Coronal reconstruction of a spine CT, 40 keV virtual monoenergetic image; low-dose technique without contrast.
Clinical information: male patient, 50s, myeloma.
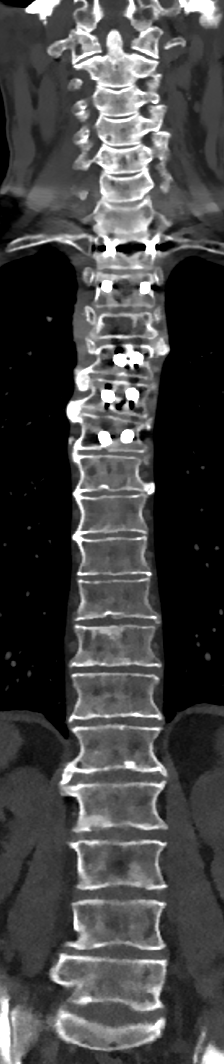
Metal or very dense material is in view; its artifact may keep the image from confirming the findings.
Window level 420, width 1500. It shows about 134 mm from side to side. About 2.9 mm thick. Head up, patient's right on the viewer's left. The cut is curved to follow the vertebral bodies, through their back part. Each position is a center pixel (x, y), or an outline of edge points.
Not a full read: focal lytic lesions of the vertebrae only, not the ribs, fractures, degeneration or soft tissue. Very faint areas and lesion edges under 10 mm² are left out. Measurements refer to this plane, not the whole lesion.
Vertebrae in view: C1 to L5.
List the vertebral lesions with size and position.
5 x 3 mm focal osteolytic lesion, at center (122, 160).
7 x 3 mm focal osteolytic lesion, at center (123, 186).
7 x 5 mm focal osteolytic lesion, at center (146, 211).
25 x 11 mm focal osteolytic lesion, at center (126, 325).
6 x 5 mm focal osteolytic lesion, at center (91, 471).
8 x 4 mm focal osteolytic lesion, at center (131, 508).
12 x 6 mm focal osteolytic lesion, at center (96, 596).
10 x 5 mm focal osteolytic lesion, at center (86, 639).
5 x 4 mm focal osteolytic lesion, at center (99, 649).
13 x 4 mm focal osteolytic lesion, at center (103, 691).
8 x 6 mm focal osteolytic lesion, at center (133, 747).
9 x 6 mm focal osteolytic lesion, at center (118, 865).
5 x 3 mm focal osteolytic lesion, at center (114, 925).
18 x 6 mm focal osteolytic lesion, at center (149, 923).